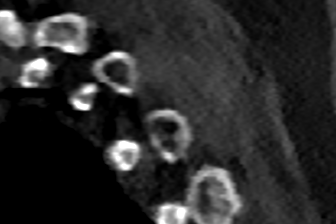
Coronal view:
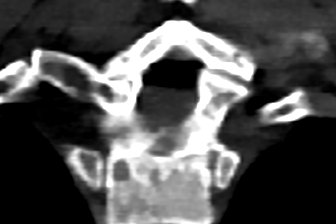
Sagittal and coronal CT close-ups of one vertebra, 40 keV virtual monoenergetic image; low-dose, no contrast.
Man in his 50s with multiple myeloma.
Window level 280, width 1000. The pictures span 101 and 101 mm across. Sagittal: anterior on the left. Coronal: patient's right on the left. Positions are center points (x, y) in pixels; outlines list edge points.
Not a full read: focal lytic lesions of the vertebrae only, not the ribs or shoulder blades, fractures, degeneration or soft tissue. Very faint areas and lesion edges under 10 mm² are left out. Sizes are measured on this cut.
The pictures show the cervical and thoracic spine.
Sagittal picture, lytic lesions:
0.7 x 0.5 cm osteolytic lesion, at center (115, 72).
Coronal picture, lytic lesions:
Osteolytic lesion, 0.8 x 0.4 cm, at center (75, 78). 0.6 x 0.5 cm osteolytic lesion, at center (120, 170). 0.5 x 0.3 cm osteolytic lesion, at center (154, 178).
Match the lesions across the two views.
Sagittal center (115, 72) matches coronal center (75, 78); AP 6 mm, transverse 7 mm, craniocaudal 6 mm.